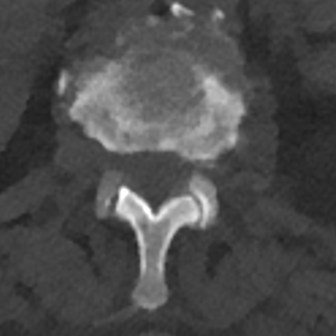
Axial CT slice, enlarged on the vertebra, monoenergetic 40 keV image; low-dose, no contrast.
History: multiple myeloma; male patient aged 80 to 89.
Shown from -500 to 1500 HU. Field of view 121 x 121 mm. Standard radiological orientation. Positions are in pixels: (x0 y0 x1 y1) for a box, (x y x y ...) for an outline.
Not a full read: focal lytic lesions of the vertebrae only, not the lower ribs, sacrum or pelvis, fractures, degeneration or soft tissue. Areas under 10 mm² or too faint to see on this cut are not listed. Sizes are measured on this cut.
The slice lies in the lumbar spine.
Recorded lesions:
No lytic lesion is recorded on this cut.